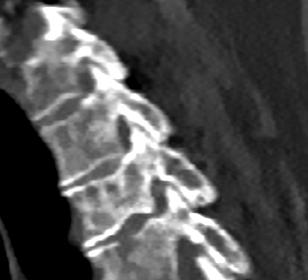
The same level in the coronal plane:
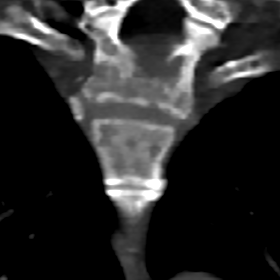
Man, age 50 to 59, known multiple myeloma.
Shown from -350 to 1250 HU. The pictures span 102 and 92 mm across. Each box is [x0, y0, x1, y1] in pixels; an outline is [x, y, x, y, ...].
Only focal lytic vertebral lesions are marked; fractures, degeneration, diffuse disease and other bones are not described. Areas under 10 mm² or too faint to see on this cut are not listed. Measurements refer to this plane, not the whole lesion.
Two enlarged CT reformats of a vertebra, sagittal then coronal, virtual monoenergetic reconstruction at 40 keV; non-contrast, dual-layer spectral CT.
Thoracic spine.
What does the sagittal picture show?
Partly visible focal osteolytic lesion, outline [0, 0, 5, 0, 3, 10, 11, 15, 14, 13, 13, 6, 19, 0, 62, 0, 37, 1, 29, 3, 26, 8, 43, 19, 37, 37, 30, 42, 33, 49, 17, 74, 25, 83, 23, 95, 33, 104, 27, 114, 13, 96, 0, 89, 0, 59, 8, 68, 15, 65, 15, 60, 7, 54, 9, 48, 0, 45, 9, 32, 0, 18]. 8 x 4 mm focal osteolytic lesion, at [56, 126, 71, 147]. Focal osteolytic lesion, 8 x 4 mm, at [75, 112, 93, 132]. 6 x 3 mm focal osteolytic lesion, seen as 2 separate areas, of which the first was measured, [116, 197, 134, 206] and [86, 186, 97, 197]. 8 x 6 mm focal osteolytic lesion, outline [125, 237, 131, 237, 136, 246, 126, 255, 125, 259, 122, 259, 116, 246].
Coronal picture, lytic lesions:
24 x 12 mm focal osteolytic lesion, seen as 2 separate areas, of which the first was measured, outline [59, 3, 80, 5, 83, 9, 80, 18, 75, 22, 78, 28, 95, 42, 91, 60, 83, 60, 84, 49, 81, 46, 69, 45, 70, 37, 66, 33, 57, 30, 42, 19, 44, 8, 49, 8, 56, 19, 64, 18, 68, 13, 57, 5] and outline [176, 58, 182, 58, 184, 61, 178, 69, 176, 76, 178, 81, 175, 85, 168, 85, 158, 77, 147, 78, 134, 75, 141, 67, 137, 63, 139, 61, 170, 62]. Focal osteolytic lesion, 8 x 5 mm, at [100, 125, 116, 147].
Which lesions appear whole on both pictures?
The lesion at [56, 126, 71, 147] (sagittal) is the one at [100, 125, 116, 147] (coronal): 5 mm front to back, 5 mm side to side, 7 mm tall.